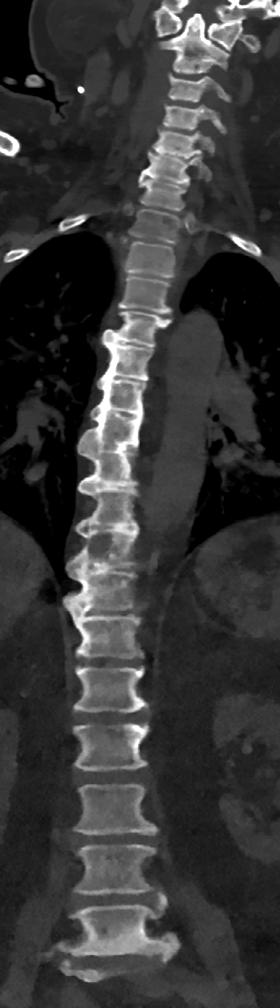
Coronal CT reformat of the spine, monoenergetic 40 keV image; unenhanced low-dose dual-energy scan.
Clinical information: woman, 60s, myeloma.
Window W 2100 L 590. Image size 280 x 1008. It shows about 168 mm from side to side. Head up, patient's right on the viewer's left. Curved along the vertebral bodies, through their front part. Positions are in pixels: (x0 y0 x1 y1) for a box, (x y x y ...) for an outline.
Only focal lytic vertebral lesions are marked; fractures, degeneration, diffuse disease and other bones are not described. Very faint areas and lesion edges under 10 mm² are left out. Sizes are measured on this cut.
The image shows C1 to L5.
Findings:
- 13 by 6 mm focal lytic lesion, at (184 48 205 57).
- 6 by 5 mm focal lytic lesion, at (185 113 194 121).
- 9 by 5 mm focal lytic lesion, at (162 216 174 228).
- 6 by 5 mm focal lytic lesion, at (102 465 111 472).
- 18 by 12 mm focal lytic lesion, at (88 534 111 556).
- 12 by 6 mm focal lytic lesion, at (106 729 124 739).